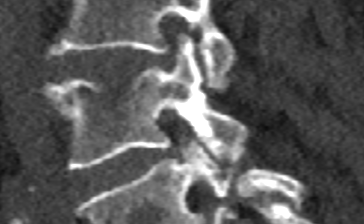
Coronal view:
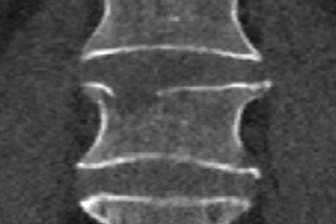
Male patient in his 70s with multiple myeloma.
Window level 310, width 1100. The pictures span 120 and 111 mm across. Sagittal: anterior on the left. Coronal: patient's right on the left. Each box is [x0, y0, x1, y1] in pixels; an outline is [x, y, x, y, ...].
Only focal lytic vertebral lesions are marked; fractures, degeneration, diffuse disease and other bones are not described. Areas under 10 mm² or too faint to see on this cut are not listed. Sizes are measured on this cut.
Two enlarged CT reformats of a vertebra, sagittal then coronal, conventional image; low-dose technique without contrast.
Region: lumbar spine.
The pictures are centered on L4. Also in view: L3 and L5.
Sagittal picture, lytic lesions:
Focal lytic lesion, 15 x 7 mm, at [79, 88, 124, 109].
Focal lytic lesion, partly visible, at [129, 206, 161, 223].
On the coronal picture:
- Focal lytic lesion, 17 x 7 mm, at [104, 92, 156, 113].
- Focal lytic lesion, 6 x 5 mm, at [208, 205, 222, 220].
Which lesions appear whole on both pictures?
Sagittal [79, 88, 124, 109] matches coronal [104, 92, 156, 113]; AP 15 mm, transverse 17 mm, craniocaudal 7 mm.